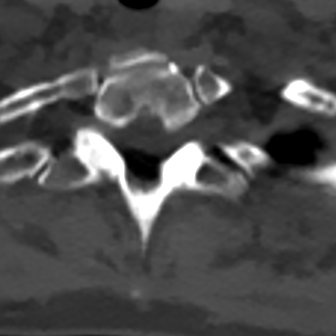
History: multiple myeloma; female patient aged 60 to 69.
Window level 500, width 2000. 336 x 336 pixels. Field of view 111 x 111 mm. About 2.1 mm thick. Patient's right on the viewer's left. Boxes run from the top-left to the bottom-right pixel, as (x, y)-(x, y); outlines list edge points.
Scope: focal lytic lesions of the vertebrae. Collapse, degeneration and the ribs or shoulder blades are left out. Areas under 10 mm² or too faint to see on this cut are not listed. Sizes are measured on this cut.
Axial CT of the spine, zoomed in, 40 keV virtual monoenergetic image; low-dose, no contrast.
The slice lies in the cervical and thoracic spine.
Lesions:
Osteolytic lesion, 0.8 x 0.5 cm, at (116, 92)-(132, 115). Osteolytic lesion, 1.2 x 0.7 cm, at (154, 81)-(188, 106).
Summary: two osteolytic lesions. Largest: 1.2 x 0.7 cm.